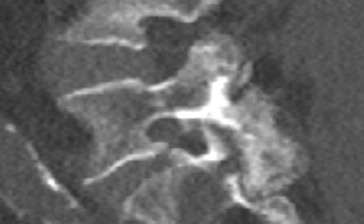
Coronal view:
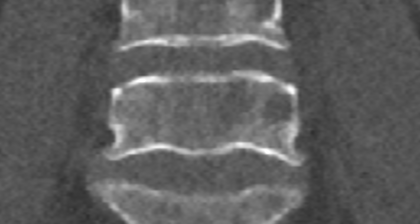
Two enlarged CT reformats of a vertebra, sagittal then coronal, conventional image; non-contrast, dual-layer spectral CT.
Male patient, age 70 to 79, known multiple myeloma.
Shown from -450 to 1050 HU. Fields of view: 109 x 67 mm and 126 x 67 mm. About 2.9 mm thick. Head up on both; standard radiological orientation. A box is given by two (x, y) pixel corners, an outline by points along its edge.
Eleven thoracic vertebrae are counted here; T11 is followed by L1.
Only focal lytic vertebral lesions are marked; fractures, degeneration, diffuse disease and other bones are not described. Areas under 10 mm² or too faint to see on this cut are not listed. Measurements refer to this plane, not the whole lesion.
The pictures show the lumbar spine.
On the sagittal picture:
Lytic lesion, partly visible, at (178, 0)-(197, 8).
Lytic lesion, 10 by 7 mm, at (123, 94)-(154, 122).
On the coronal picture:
- Lytic lesion, partly visible, at (255, 0)-(273, 17).
- Lytic lesion, 14 by 9 mm, at (217, 81)-(251, 123).
- Lytic lesion, 9 by 8 mm, at (262, 94)-(290, 121).
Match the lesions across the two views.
The lesion at (123, 94)-(154, 122) (sagittal) is the one at (262, 94)-(290, 121) (coronal): 9 mm front to back, 8 mm side to side, 8 mm tall.